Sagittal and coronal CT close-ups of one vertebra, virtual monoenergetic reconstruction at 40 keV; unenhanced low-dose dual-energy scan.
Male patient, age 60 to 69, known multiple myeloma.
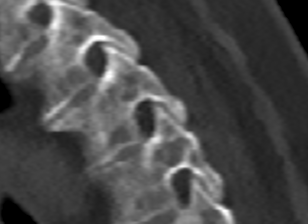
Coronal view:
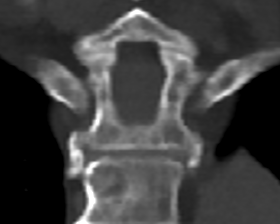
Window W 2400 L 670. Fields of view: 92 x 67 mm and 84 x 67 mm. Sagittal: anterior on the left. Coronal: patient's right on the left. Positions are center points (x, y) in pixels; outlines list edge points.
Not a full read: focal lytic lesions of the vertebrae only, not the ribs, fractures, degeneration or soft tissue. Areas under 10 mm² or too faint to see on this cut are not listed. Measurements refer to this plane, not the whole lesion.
Thoracic spine.
Centered on T4. Neighbors in view: T2, T3, T5 and T6.
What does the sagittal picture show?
| Finding | Size | Location |
|---|---|---|
| lytic lesion | 0.7 x 0.5 cm | center (119, 135) |
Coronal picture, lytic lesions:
| Label | Size on this cut | Position |
|---|---|---|
| lytic lesion | 0.7 x 0.6 cm | outline (172, 121) (183, 133) (183, 141) (180, 143) (166, 142) (164, 139) (164, 129) |
| lytic lesion | 0.6 x 0.3 cm | center (163, 208) |
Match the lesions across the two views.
The lesion at center (119, 135) (sagittal) is the one at center (173, 132) (coronal): 7 mm front to back, 6 mm side to side, 7 mm tall.